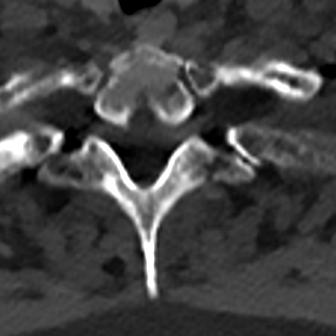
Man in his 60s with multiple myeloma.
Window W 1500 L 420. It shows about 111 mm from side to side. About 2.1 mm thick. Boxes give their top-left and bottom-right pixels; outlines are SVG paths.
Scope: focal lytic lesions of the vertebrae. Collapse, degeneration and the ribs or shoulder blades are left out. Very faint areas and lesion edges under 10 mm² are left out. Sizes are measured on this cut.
Axial CT of the spine, zoomed in, monoenergetic 40 keV image; non-contrast, dual-layer spectral CT.
Cervical and thoracic spine.
Findings:
Focal osteolytic lesion, 7 mm, at x1=160 y1=83 x2=176 y2=96.
In all, one focal osteolytic lesion on this image.